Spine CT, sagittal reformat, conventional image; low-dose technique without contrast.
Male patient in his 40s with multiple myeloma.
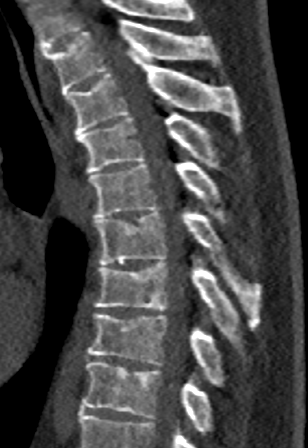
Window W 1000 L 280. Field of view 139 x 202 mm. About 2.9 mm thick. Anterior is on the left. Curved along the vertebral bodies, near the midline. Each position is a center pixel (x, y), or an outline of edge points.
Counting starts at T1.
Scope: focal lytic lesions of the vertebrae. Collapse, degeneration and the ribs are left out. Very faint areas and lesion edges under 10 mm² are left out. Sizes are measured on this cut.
Vertebrae in view: T1 to T10.
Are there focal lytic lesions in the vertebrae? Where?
0.5 x 0.4 cm osteolytic lesion, at center (111, 153). 1.3 x 0.5 cm osteolytic lesion, at center (111, 236). 0.6 x 0.5 cm osteolytic lesion, at center (106, 341). 0.8 x 0.4 cm osteolytic lesion, in 2 parts (size of the first), center (97, 396) and center (104, 399). 0.7 x 0.4 cm osteolytic lesion, at center (107, 379).
Summary: five osteolytic lesions. Largest: 1.3 x 0.5 cm.